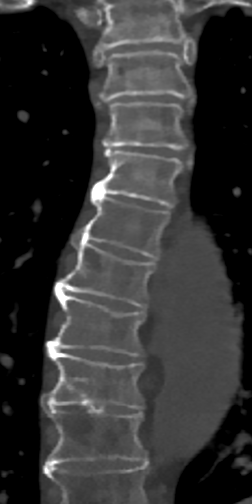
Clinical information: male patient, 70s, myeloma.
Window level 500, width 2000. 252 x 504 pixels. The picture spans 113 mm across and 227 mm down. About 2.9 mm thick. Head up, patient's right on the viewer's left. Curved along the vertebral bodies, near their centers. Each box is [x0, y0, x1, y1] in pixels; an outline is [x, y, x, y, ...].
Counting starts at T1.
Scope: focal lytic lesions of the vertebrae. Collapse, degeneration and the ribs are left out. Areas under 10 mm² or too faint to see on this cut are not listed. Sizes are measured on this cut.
Coronal CT reformat of the spine, 40 keV virtual monoenergetic image; low-dose technique without contrast.
The image shows T1 to T10.
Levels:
T1: [99, 0, 185, 48]
T2: [101, 51, 191, 101]
T3: [103, 102, 187, 149]
T4: [93, 150, 183, 206]
T5: [83, 192, 170, 257]
T6: [56, 239, 155, 305]
T7: [47, 292, 144, 356]
T8: [47, 349, 144, 407]
T9: [47, 408, 146, 464]
T10: [43, 467, 148, 503]
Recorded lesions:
- 9 by 4 mm lytic lesion, at [166, 18, 177, 35].
- 9 by 6 mm lytic lesion, at [159, 109, 174, 125].
- 8 by 4 mm lytic lesion, at [158, 166, 172, 175].
- 12 by 6 mm lytic lesion, at [84, 249, 101, 269].
- Partly shown lytic lesion, in 2 parts, outline [75, 477, 91, 477, 98, 486, 94, 495, 96, 500, 100, 502, 102, 499, 108, 498, 110, 503, 69, 503, 71, 491, 67, 487, 67, 483, 70, 479] and outline [64, 418, 71, 424, 75, 421, 85, 419, 92, 423, 94, 427, 84, 434, 89, 446, 82, 444, 76, 438, 69, 435, 69, 431, 64, 429, 62, 425].
- 9 by 7 mm lytic lesion, at [104, 430, 119, 448].
- Partly shown lytic lesion, at [117, 475, 132, 503].